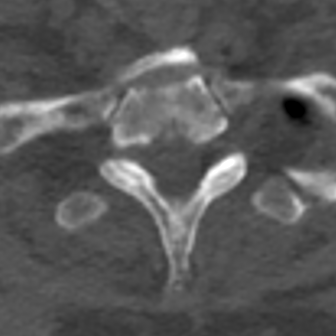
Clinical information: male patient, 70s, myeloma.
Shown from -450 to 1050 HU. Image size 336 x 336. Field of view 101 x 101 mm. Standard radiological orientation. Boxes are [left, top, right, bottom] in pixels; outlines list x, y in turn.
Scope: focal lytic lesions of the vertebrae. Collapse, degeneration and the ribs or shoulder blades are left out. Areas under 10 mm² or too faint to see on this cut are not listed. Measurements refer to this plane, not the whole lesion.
Transverse CT image centered on the spine, conventional image; low-dose technique without contrast.
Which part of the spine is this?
Region: cervical and thoracic spine.
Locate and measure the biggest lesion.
No lytic lesion is recorded on this cut.